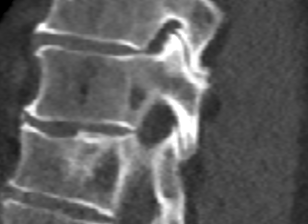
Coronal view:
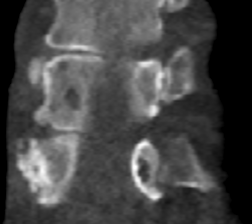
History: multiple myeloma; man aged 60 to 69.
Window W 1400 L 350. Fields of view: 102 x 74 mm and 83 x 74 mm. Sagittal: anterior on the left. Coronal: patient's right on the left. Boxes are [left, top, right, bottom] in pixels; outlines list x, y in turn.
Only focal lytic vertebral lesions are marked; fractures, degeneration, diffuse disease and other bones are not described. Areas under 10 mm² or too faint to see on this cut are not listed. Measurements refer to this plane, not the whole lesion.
Two enlarged CT reformats of a vertebra, sagittal then coronal, standard (polyenergetic) image; non-contrast, dual-layer spectral CT.
The pictures show the thoracic spine.
Centered on T10. Neighbors in view: T9, T11 and T12.
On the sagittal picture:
5 x 3 mm osteolytic lesion, at [89, 7, 100, 21]. Osteolytic lesion, 12 x 3 mm, at [79, 69, 88, 103]. 8 x 5 mm osteolytic lesion, at [131, 89, 145, 109]. 14 x 8 mm osteolytic lesion, at [87, 151, 115, 193].
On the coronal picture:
Osteolytic lesion, 8 x 5 mm, at [65, 85, 81, 110].
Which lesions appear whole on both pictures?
Sagittal [131, 89, 145, 109] matches coronal [65, 85, 81, 110].